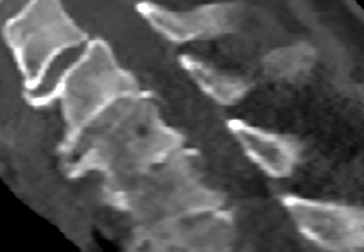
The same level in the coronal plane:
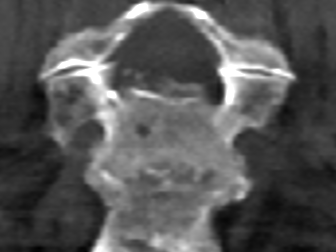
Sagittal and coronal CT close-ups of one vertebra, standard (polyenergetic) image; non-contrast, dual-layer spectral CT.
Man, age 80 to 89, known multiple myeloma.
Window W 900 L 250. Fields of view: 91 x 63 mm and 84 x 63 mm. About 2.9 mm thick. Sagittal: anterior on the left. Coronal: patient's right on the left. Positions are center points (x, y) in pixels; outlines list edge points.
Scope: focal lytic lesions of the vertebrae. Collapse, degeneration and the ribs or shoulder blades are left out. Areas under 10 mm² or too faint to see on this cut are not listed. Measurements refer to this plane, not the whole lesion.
The pictures show the cervical and thoracic spine.
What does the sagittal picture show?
No lytic lesion was outlined on this cut.
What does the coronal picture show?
No lytic lesion was outlined on this cut.